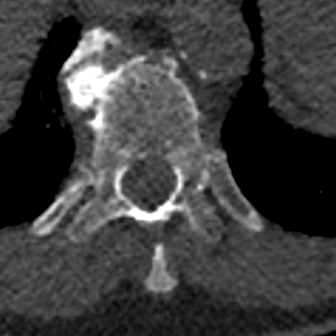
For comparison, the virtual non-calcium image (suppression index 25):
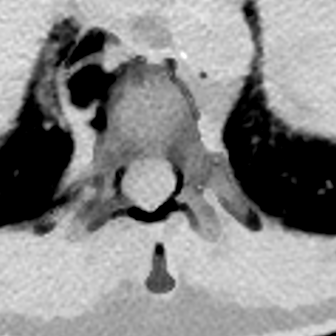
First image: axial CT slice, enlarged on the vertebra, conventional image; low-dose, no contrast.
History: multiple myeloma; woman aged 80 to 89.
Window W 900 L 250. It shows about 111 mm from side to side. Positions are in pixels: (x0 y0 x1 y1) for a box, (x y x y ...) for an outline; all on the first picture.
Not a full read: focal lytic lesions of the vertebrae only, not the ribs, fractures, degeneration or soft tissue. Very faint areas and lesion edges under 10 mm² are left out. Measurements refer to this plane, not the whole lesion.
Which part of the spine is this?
Region: thoracic spine.
The vertebra's cross-section is at (65 33 220 241).
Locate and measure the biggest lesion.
No lytic lesion was outlined on this cut.